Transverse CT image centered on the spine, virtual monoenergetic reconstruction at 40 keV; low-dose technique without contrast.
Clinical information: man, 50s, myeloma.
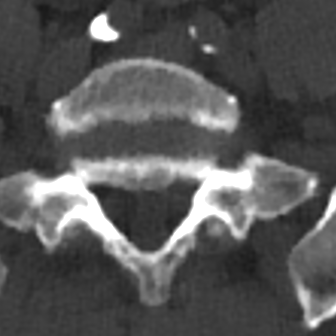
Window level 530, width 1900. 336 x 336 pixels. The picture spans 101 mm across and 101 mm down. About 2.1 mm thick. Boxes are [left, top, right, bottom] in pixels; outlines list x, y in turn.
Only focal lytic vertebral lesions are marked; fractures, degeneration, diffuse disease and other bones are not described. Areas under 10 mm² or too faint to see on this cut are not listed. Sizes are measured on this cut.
Region: lumbar spine.
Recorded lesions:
No lytic lesion was outlined on this cut.